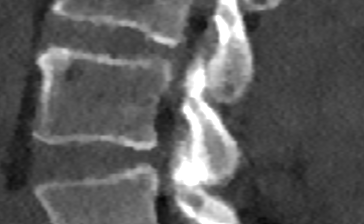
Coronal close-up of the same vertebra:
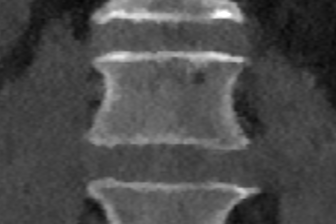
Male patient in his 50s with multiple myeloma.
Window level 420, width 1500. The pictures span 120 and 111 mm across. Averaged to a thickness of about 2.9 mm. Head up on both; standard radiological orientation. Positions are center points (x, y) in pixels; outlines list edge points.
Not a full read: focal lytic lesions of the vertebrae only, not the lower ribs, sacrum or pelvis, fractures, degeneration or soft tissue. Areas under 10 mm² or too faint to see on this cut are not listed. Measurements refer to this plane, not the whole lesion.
Sagittal and coronal CT close-ups of one vertebra, virtual monoenergetic reconstruction at 40 keV; low-dose technique without contrast.
Lumbar spine.
Centered on L4. Neighbors in view: L3 and L5.
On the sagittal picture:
| Finding | Size | Location |
|---|---|---|
| focal osteolytic lesion | 6 mm | center (72, 74) |
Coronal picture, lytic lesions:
| Finding | Size | Location |
|---|---|---|
| focal osteolytic lesion | 4 mm | center (198, 76) |
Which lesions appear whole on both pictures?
The lesion at center (72, 74) (sagittal) is the one at center (198, 76) (coronal): 5 mm front to back, 4 mm side to side, 4 mm tall.